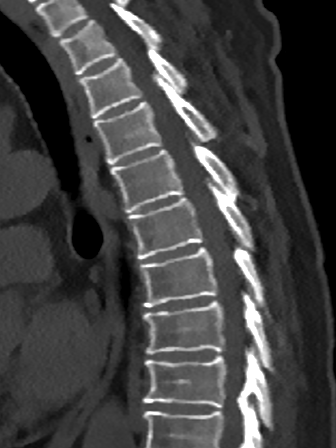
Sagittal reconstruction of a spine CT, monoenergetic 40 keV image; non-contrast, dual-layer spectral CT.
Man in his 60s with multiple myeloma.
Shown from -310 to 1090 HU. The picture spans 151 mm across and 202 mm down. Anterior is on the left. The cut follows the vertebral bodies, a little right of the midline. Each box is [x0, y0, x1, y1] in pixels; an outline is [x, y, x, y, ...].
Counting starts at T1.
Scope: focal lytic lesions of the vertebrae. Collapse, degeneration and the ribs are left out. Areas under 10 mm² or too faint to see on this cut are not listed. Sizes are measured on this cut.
Levels shown: T1 to T10.
Levels:
T1: [37, 0, 130, 36]
T2: [61, 5, 158, 74]
T3: [80, 48, 184, 117]
T4: [93, 79, 214, 163]
T5: [110, 147, 235, 212]
T6: [129, 187, 253, 259]
T7: [140, 248, 262, 306]
T8: [144, 295, 269, 365]
T9: [144, 353, 270, 421]
T10: [144, 398, 262, 447]
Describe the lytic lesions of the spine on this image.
| Label | Size on this cut | Position |
|---|---|---|
| osteolytic lesion | 8 mm | [76, 44, 87, 61] |
| osteolytic lesion | 6 mm | [144, 239, 153, 250] |
| osteolytic lesion | partly shown | [151, 419, 169, 447] |